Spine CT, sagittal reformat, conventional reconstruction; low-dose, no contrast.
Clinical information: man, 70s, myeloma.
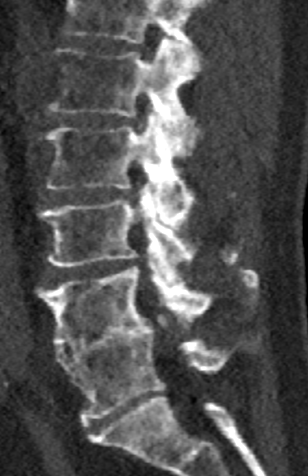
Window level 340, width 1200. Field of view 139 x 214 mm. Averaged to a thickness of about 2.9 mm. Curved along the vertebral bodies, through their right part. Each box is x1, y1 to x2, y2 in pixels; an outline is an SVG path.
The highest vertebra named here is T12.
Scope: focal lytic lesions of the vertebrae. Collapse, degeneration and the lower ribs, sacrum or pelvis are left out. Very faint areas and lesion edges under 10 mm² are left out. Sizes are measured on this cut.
The image shows T12 to L5.
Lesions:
[{"label": "focal osteolytic lesion", "size": "13 by 5 mm", "location": "x1=63 y1=132 x2=73 y2=160"},
{"label": "focal osteolytic lesion", "size": "6 by 4 mm", "location": "x1=86 y1=356 x2=96 y2=368"}]